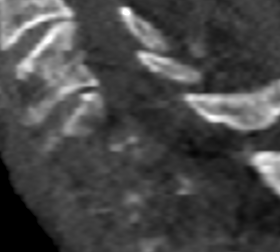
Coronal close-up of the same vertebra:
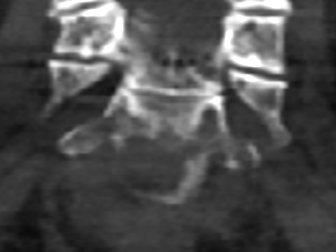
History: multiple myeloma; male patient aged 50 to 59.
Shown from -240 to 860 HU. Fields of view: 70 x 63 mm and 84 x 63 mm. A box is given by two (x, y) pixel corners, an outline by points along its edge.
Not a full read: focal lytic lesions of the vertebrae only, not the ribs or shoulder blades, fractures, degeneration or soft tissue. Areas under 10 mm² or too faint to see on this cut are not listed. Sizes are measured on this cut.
Two enlarged CT reformats of a vertebra, sagittal then coronal, conventional reconstruction; low-dose technique without contrast.
Cervical and thoracic spine.
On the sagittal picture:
Lytic lesion, 5 mm, at (29, 77)-(44, 96). Partly visible lytic lesion, outline (109, 108) (137, 116) (148, 137) (198, 159) (211, 181) (240, 196) (236, 228) (226, 239) (241, 246) (157, 251) (165, 237) (153, 234) (139, 237) (133, 251) (105, 251) (72, 228) (65, 217) (79, 198) (56, 182) (53, 150) (66, 137) (88, 135) (80, 121).
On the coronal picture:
47 mm lytic lesion, outline (208, 110) (216, 112) (220, 146) (187, 160) (177, 187) (146, 201) (165, 219) (161, 230) (121, 237) (108, 248) (87, 248) (103, 239) (78, 222) (80, 197) (95, 186) (93, 169) (109, 163) (107, 152) (124, 150) (124, 140) (134, 134) (155, 139) (168, 132) (197, 141) (202, 114).